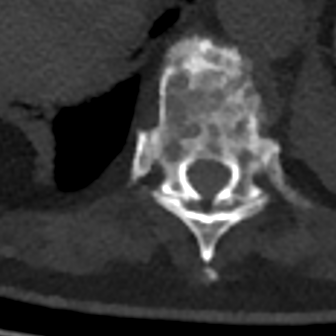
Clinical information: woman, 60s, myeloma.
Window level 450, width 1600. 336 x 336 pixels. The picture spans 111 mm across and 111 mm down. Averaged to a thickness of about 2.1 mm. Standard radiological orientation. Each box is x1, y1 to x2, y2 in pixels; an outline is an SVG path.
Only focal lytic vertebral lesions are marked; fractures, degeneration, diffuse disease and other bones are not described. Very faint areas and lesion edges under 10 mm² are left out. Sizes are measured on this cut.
Axial CT of the spine, zoomed in, virtual monoenergetic reconstruction at 40 keV; low-dose technique without contrast.
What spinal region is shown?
Region: thoracic spine.
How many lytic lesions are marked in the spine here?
Two focal lytic lesions.
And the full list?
- Focal lytic lesion, 7 by 6 mm, at x1=164 y1=142 x2=182 y2=161.
- Focal lytic lesion, 4 by 3 mm, at x1=238 y1=151 x2=251 y2=164.